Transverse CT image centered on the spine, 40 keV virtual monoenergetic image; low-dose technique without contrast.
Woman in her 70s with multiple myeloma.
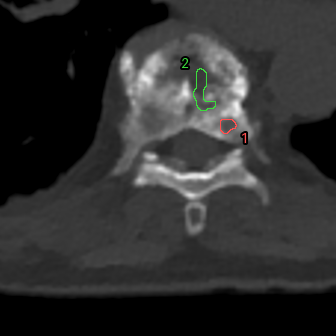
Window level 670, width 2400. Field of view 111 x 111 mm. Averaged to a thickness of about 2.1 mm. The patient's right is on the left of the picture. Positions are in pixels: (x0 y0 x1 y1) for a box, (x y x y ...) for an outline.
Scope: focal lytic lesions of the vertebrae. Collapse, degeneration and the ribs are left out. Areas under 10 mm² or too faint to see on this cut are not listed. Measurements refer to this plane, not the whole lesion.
Thoracic spine.
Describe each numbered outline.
1. Lytic lesion, 0.5 x 0.4 cm, at (221 120 235 132).
2. Lytic lesion, 1.3 x 0.6 cm, outline (200 69 205 73 202 99 205 102 214 102 212 107 205 109 198 106 194 95 197 88 197 72).